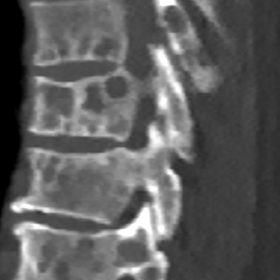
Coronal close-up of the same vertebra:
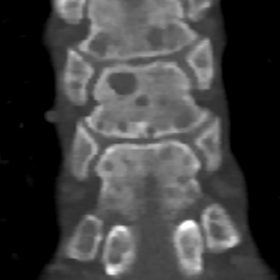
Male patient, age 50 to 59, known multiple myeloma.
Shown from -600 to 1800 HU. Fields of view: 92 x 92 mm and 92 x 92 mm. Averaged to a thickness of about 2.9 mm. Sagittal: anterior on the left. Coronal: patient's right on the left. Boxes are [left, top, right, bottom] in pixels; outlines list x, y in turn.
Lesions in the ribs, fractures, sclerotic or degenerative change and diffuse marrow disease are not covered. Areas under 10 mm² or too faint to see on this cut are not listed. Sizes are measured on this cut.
Spine CT, one level in sagittal and coronal reformats, 40 keV virtual monoenergetic image; low-dose, no contrast.
The pictures show the thoracic spine.
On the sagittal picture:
[{"label": "focal osteolytic lesion", "size": "6 by 3 mm", "location": "[55, 38, 65, 55]"},
{"label": "focal osteolytic lesion", "size": "8 by 5 mm", "location": "[94, 38, 115, 56]"},
{"label": "focal osteolytic lesion", "size": "5 by 3 mm", "location": "[167, 11, 178, 26]"},
{"label": "focal osteolytic lesion", "size": "11 by 8 mm", "location": "outline [52, 86, 65, 87, 71, 92, 69, 99, 71, 111, 67, 115, 49, 106, 46, 94]"},
{"label": "focal osteolytic lesion", "size": "10 by 6 mm", "location": "outline [94, 84, 98, 87, 103, 104, 99, 112, 89, 109, 84, 104, 87, 100, 87, 87]"},
{"label": "focal osteolytic lesion", "size": "8 by 7 mm", "location": "outline [115, 76, 125, 80, 125, 93, 121, 97, 111, 97, 105, 89, 108, 79]"},
{"label": "focal osteolytic lesion", "size": "6 by 3 mm", "location": "[108, 126, 125, 134]"},
{"label": "focal osteolytic lesion", "size": "8 by 4 mm", "location": "[43, 159, 56, 181]"},
{"label": "focal osteolytic lesion", "size": "partly visible", "location": "[55, 262, 68, 279]"}]
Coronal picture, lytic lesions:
[{"label": "focal osteolytic lesion", "size": "8 by 6 mm", "location": "[89, 33, 109, 55]"},
{"label": "focal osteolytic lesion", "size": "7 by 5 mm", "location": "[147, 28, 162, 48]"},
{"label": "focal osteolytic lesion", "size": "9 by 7 mm", "location": "outline [113, 73, 130, 73, 135, 81, 134, 88, 127, 94, 117, 93, 109, 85, 109, 76]"},
{"label": "focal osteolytic lesion", "size": "6 by 4 mm", "location": "[177, 112, 191, 126]"}]
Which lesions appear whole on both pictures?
The lesion at [105, 76, 125, 97] (sagittal) is the one at [109, 73, 135, 94] (coronal): 7 mm front to back, 9 mm side to side, 7 mm tall.